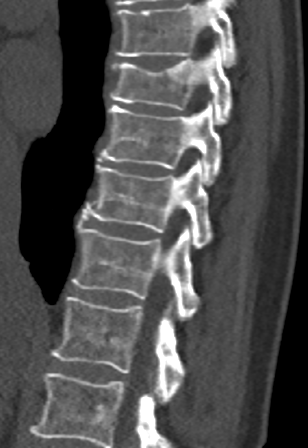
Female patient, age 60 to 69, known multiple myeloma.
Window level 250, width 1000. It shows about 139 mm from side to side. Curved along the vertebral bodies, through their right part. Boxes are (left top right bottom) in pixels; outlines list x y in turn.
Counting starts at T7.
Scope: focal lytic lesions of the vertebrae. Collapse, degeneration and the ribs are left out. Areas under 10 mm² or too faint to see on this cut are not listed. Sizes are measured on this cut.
Sagittal CT reformat of the spine, conventional reconstruction; low-dose technique without contrast.
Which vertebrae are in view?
Vertebrae in view: T7 to L2.
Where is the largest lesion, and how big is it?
Lytic lesion, 0.8 x 0.6 cm, at (104 201 120 213).
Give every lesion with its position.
- Lytic lesion, 0.6 x 0.3 cm, at (145 25 156 31).
- Lytic lesion, 0.8 x 0.6 cm, at (104 201 120 213).
- Lytic lesion, 0.7 x 0.4 cm, at (73 311 85 322).